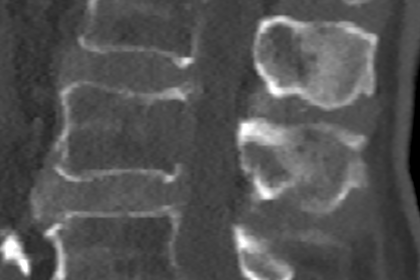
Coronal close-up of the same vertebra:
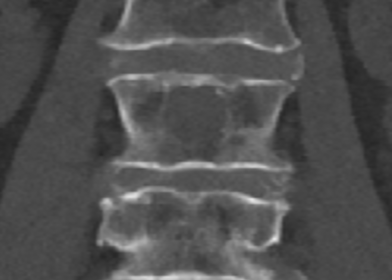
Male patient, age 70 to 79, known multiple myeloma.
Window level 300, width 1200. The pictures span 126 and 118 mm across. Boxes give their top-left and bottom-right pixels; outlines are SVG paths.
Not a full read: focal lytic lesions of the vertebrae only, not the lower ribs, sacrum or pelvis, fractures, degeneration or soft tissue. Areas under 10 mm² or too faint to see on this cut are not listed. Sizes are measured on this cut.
Sagittal and coronal CT close-ups of one vertebra, 80 keV virtual monoenergetic image; non-contrast, dual-layer spectral CT.
Lumbar spine.
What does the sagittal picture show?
21 mm focal lytic lesion, at x1=147 y1=100 x2=184 y2=170.
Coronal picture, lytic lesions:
Partly shown focal lytic lesion, at x1=210 y1=0 x2=236 y2=7.
24 mm focal lytic lesion, outline M182 86H210L221 103L218 116L221 122L218 134L212 139L215 154L210 159L182 154L186 146L175 129L178 109L169 98L170 92Z.
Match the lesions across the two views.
The lesion at x1=147 y1=100 x2=184 y2=170 (sagittal) is the one at x1=169 y1=86 x2=221 y2=159 (coronal): 11 mm front to back, 16 mm side to side, 22 mm tall.